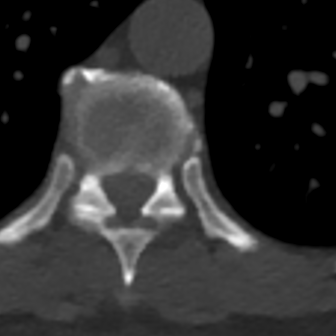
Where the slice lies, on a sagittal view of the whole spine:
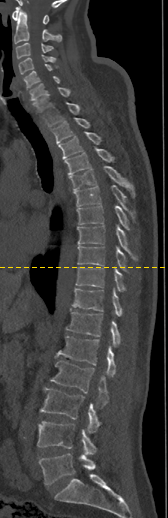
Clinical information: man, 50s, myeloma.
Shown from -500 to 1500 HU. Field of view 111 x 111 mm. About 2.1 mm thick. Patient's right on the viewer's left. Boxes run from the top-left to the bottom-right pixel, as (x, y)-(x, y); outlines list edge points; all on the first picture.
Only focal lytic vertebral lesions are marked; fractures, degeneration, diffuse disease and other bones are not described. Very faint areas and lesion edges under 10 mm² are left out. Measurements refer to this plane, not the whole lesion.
Top picture: transverse CT image centered on the spine, 40 keV virtual monoenergetic image; non-contrast, dual-layer spectral CT.
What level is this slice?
The slice cuts parts of T9 and T10.
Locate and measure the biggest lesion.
No focal lytic lesion is marked on this image.